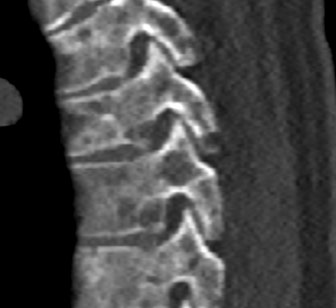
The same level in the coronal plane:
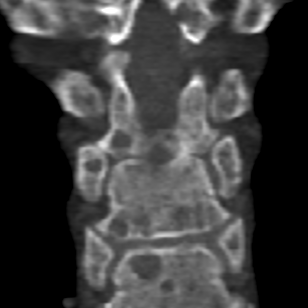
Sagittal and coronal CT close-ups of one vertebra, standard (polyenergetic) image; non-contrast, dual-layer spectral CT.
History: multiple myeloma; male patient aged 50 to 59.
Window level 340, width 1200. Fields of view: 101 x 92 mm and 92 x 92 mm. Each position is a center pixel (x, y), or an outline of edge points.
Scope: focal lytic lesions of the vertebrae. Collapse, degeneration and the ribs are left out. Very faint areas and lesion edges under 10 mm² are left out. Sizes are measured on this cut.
The pictures show the thoracic spine.
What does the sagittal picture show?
5 mm lytic lesion, at center (89, 67).
6 mm lytic lesion, at center (97, 106).
9 mm lytic lesion, outline (141, 124) (151, 124) (155, 127) (154, 139) (131, 139) (127, 136) (128, 130).
13 mm lytic lesion, outline (122, 200) (133, 203) (138, 212) (158, 205) (158, 220) (151, 227) (145, 227) (137, 221) (128, 227) (122, 227) (117, 213).
5 mm lytic lesion, at center (126, 293).
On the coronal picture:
6 mm lytic lesion, at center (121, 140).
6 mm lytic lesion, outline (116, 217) (122, 217) (127, 225) (127, 230) (122, 236) (111, 235) (108, 232) (108, 227).
6 mm lytic lesion, at center (181, 215).
9 mm lytic lesion, outline (142, 255) (155, 255) (159, 258) (159, 269) (152, 278) (142, 278) (131, 268) (131, 259).
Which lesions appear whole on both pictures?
Sagittal center (141, 131) matches coronal center (121, 140); AP 8 mm, transverse 6 mm, craniocaudal 5 mm.
The lesion at center (138, 213) (sagittal) is the one at center (117, 226) (coronal): 13 mm front to back, 6 mm side to side, 8 mm tall.